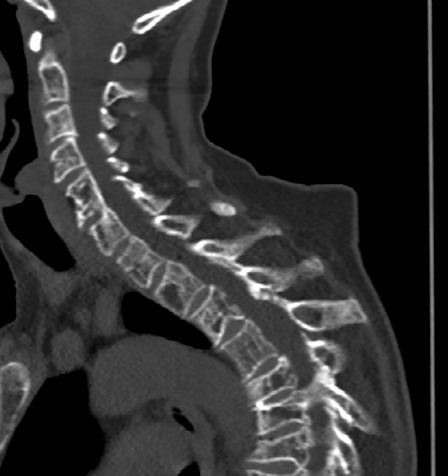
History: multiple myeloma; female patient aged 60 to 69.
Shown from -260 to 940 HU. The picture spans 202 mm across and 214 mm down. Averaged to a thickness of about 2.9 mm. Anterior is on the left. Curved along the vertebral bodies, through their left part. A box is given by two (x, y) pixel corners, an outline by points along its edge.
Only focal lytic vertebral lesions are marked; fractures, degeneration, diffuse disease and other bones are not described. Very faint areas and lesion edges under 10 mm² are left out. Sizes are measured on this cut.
Spine CT, sagittal reformat, conventional image; low-dose technique without contrast.
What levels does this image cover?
Vertebrae in view: C1 to T8.
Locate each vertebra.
C1: (28, 30)-(125, 62); C2: (37, 54)-(144, 104); C3: (44, 104)-(114, 141); C4: (50, 132)-(116, 182); C5: (65, 157)-(127, 207); C6: (76, 176)-(140, 225); C7: (89, 189)-(168, 255); T1: (116, 204)-(234, 287); T2: (154, 239)-(246, 316); T3: (191, 257)-(319, 344); T4: (222, 292)-(366, 379); T5: (246, 338)-(344, 404); T6: (255, 372)-(372, 434); T7: (248, 408)-(362, 475); T8: (248, 455)-(336, 475)
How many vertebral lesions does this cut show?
Nine focal lytic lesions.
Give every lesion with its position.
Focal lytic lesion, 8 by 7 mm, at (74, 184)-(89, 202).
Focal lytic lesion, 6 by 2 mm, at (98, 226)-(103, 238).
Focal lytic lesion, 9 by 6 mm, at (131, 263)-(147, 281).
Focal lytic lesion, 12 by 8 mm, at (162, 284)-(181, 309).
Focal lytic lesion, 8 by 4 mm, seen as 2 separate areas, of which the first was measured, (215, 299)-(225, 313) and (213, 319)-(220, 331).
Focal lytic lesion, 9 by 5 mm, at (237, 345)-(250, 360).
Focal lytic lesion, 7 by 6 mm, at (271, 374)-(284, 387).
Focal lytic lesion, 17 by 5 mm, at (263, 407)-(300, 418).
Focal lytic lesion, 7 by 4 mm, seen as 2 separate areas, of which the first was measured, (291, 450)-(305, 459) and (271, 445)-(284, 455).